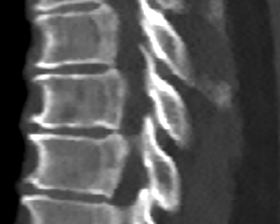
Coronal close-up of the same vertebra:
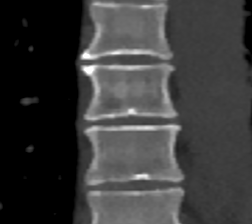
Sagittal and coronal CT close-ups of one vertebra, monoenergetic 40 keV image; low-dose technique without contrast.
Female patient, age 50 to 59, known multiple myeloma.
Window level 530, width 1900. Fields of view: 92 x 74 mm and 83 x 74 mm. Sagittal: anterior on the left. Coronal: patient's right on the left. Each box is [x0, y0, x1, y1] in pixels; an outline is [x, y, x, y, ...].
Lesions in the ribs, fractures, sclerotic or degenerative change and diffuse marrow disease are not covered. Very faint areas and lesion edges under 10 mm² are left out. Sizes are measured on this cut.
Region: thoracic spine.
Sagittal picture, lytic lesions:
5 mm osteolytic lesion, at [63, 107, 74, 117].
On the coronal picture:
4 mm osteolytic lesion, at [105, 98, 118, 108].
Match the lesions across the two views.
The lesion at [63, 107, 74, 117] (sagittal) is the one at [105, 98, 118, 108] (coronal): 4 mm front to back, 4 mm side to side, 3 mm tall.